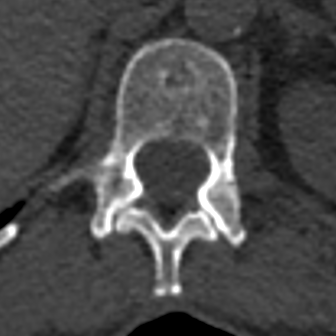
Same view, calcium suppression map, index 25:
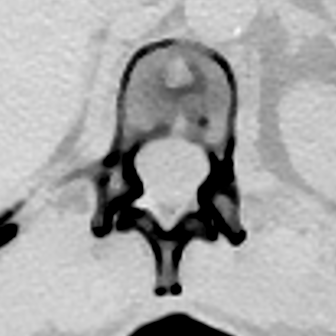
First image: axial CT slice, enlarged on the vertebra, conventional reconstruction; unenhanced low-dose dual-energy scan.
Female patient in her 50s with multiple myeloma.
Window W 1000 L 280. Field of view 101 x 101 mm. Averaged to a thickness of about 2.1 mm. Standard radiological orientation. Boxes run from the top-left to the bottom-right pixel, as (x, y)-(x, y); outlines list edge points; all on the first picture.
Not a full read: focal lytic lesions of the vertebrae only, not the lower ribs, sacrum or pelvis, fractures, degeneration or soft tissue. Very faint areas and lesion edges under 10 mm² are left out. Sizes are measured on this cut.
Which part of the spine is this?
The slice lies in the thoracic and lumbar spine.
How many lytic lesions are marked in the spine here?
One lytic lesion.
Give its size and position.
- Lytic lesion, 0.9 x 0.6 cm, at (166, 58)-(187, 86).